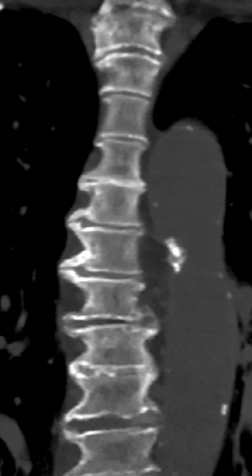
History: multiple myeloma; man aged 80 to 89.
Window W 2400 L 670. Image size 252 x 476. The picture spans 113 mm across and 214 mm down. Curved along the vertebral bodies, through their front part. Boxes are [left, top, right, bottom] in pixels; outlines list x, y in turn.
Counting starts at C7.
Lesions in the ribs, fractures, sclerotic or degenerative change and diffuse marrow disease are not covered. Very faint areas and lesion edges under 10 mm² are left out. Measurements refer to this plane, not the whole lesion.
Coronal CT reformat of the spine, monoenergetic 40 keV image; low-dose technique without contrast.
Vertebrae in view: C7 to T10.
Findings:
Focal osteolytic lesion, 6 x 3 mm, at [122, 60, 134, 66].
In all, one focal osteolytic lesion on this image.